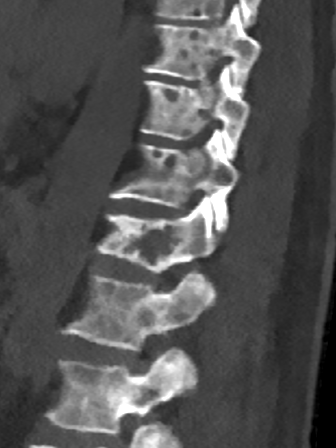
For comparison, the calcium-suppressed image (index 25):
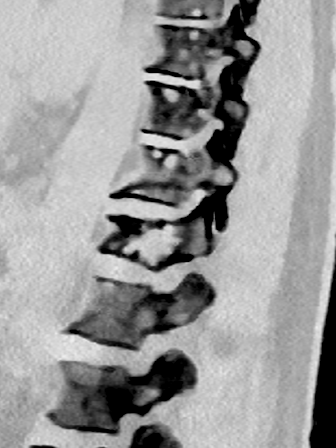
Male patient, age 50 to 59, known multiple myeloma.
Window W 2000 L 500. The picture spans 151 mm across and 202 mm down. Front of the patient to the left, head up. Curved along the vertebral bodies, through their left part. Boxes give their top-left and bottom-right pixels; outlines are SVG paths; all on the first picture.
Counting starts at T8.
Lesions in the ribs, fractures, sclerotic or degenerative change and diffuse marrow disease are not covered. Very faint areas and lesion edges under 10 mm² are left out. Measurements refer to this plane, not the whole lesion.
First image: spine CT, sagittal reformat, virtual monoenergetic reconstruction at 40 keV; low-dose, no contrast.
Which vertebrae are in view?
The image shows T8 to L3.
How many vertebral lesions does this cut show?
Five osteolytic lesions.
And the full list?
Osteolytic lesion, 0.5 x 0.4 cm, at x1=207 y1=5 x2=215 y2=15.
Osteolytic lesion, 0.4 x 0.3 cm, at x1=190 y1=31 x2=197 y2=39.
Osteolytic lesion, 0.7 x 0.5 cm, seen as 2 separate areas, of which the first was measured, x1=163 y1=89 x2=178 y2=100 and x1=182 y1=129 x2=190 y2=136.
Osteolytic lesion, 0.5 x 0.3 cm, at x1=166 y1=157 x2=173 y2=165.
Osteolytic lesion, 2.2 x 1.5 cm, outline M166 225L171 227V235L180 240L170 243L169 248L171 251L167 254H158L155 262L151 263L141 254V250L136 247L131 240L133 237L144 236L151 230L162 231Z.